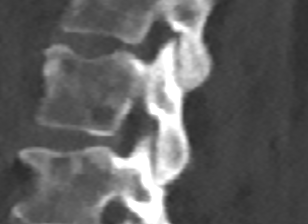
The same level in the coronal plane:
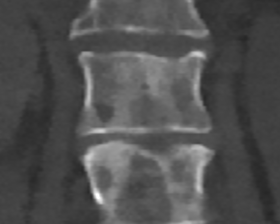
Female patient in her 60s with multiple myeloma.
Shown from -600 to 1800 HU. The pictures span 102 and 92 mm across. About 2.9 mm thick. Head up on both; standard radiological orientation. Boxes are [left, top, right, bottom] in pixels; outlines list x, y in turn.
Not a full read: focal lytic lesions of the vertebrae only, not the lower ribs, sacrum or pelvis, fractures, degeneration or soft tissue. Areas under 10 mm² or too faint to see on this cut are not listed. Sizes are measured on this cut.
Sagittal and coronal CT close-ups of one vertebra, 40 keV virtual monoenergetic image; low-dose, no contrast.
Thoracic and lumbar spine.
Centered on L1. Neighbors in view: T12 and L2.
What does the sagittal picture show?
Lytic lesion, 8 by 6 mm, at [91, 106, 114, 124]. Lytic lesion, 6 by 3 mm, at [53, 158, 69, 167].
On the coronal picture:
8 by 6 mm lytic lesion, at [94, 102, 113, 121].
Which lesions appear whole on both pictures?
The lesion at [91, 106, 114, 124] (sagittal) is the one at [94, 102, 113, 121] (coronal): 8 mm front to back, 6 mm side to side, 6 mm tall.